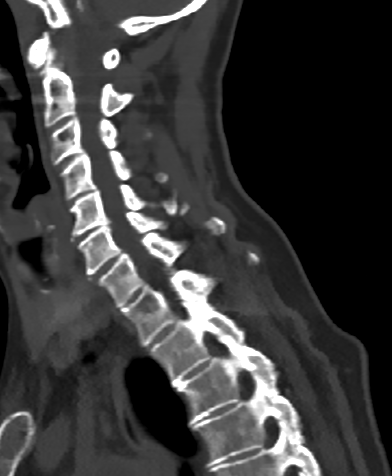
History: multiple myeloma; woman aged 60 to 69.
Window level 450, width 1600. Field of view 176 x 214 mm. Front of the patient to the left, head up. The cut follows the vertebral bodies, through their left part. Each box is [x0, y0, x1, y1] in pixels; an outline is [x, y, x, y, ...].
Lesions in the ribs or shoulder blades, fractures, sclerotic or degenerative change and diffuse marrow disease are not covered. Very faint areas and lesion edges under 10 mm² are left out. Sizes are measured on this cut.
Sagittal reconstruction of a spine CT, virtual monoenergetic reconstruction at 40 keV; low-dose, no contrast.
The image shows C1 to T5.
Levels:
C1: [29, 34, 119, 67]; C2: [42, 68, 131, 125]; C3: [51, 118, 115, 164]; C4: [62, 152, 166, 197]; C5: [71, 185, 176, 235]; C6: [79, 208, 185, 274]; C7: [99, 219, 224, 306]; T1: [123, 255, 256, 344]; T2: [151, 303, 243, 384]; T3: [177, 337, 276, 421]; T4: [195, 377, 300, 464]; T5: [214, 424, 319, 475]
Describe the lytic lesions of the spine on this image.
- 6 x 4 mm focal lytic lesion, at [51, 84, 59, 95].
- 6 x 4 mm focal lytic lesion, at [58, 131, 70, 141].
- 5 x 4 mm focal lytic lesion, at [119, 265, 128, 274].
- 8 x 7 mm focal lytic lesion, at [136, 295, 152, 313].
- 12 x 8 mm focal lytic lesion, at [220, 432, 241, 454].